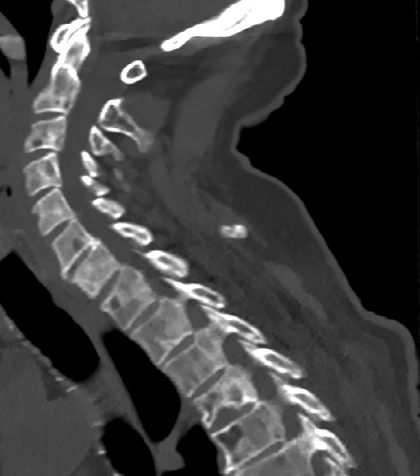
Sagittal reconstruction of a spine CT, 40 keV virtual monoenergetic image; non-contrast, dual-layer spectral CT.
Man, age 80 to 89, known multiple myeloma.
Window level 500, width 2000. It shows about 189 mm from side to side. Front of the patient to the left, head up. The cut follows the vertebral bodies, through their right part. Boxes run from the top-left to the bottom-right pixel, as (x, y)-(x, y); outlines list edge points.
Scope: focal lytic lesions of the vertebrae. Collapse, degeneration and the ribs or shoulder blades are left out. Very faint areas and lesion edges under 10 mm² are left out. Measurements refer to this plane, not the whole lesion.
Vertebrae in view: C1 to T7.
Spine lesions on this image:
Focal osteolytic lesion, 4 by 3 mm, at (44, 167)-(52, 174). Focal osteolytic lesion, 6 by 5 mm, at (72, 239)-(82, 250). Focal osteolytic lesion, 5 by 4 mm, at (110, 297)-(119, 308). 6 by 5 mm focal osteolytic lesion, at (231, 388)-(241, 400). Focal osteolytic lesion, 12 by 9 mm, outline (233, 426) (240, 428) (241, 435) (232, 450) (230, 450) (218, 439) (218, 435) (227, 433).
Total: five focal osteolytic lesions. Largest: 12 by 9 mm.